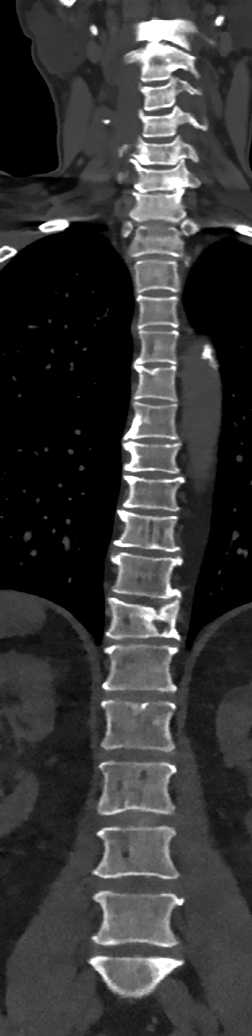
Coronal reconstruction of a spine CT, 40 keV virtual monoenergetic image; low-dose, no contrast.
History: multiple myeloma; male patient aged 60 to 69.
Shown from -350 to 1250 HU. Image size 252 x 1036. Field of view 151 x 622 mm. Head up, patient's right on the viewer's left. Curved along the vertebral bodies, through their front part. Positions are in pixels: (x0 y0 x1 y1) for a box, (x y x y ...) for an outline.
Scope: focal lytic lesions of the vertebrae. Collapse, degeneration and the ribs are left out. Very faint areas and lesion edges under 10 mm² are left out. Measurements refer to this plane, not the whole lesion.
Vertebrae in view: C1 to L5.
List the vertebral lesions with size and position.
Focal osteolytic lesion, 10 by 4 mm, at (147 339 154 354). 4 by 3 mm focal osteolytic lesion, at (139 532 145 537). Focal osteolytic lesion, 7 by 4 mm, at (122 615 130 625). Focal osteolytic lesion, 9 by 8 mm, at (154 621 168 633). 12 by 6 mm focal osteolytic lesion, at (117 656 133 668). 6 by 4 mm focal osteolytic lesion, at (120 849 128 856).
Total: six focal osteolytic lesions. Largest: 12 by 6 mm.